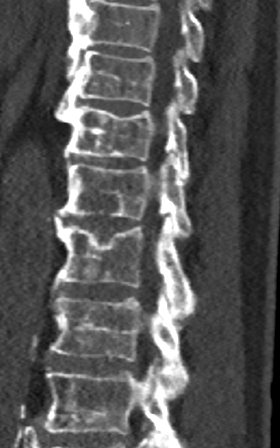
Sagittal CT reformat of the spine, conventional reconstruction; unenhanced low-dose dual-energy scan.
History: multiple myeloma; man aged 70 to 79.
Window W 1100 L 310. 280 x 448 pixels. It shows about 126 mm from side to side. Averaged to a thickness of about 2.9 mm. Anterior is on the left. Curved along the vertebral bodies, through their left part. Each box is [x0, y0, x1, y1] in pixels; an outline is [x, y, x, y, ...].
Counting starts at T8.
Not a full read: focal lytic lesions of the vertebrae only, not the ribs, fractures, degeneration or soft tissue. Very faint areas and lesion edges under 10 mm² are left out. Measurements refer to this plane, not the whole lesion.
The image shows T8 to L3.
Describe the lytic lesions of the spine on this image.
- Lytic lesion, 7 x 6 mm, seen as 2 separate areas, of which the first was measured, [84, 113, 96, 125] and [85, 135, 93, 144].
- Lytic lesion, 8 x 3 mm, at [130, 123, 137, 139].
- Lytic lesion, 25 x 16 mm, outline [81, 168, 87, 168, 94, 174, 90, 182, 92, 186, 105, 182, 100, 192, 113, 195, 116, 198, 117, 207, 115, 210, 106, 212, 103, 209, 95, 211, 80, 208, 80, 194, 86, 187, 86, 182, 80, 173].
- Lytic lesion, 7 x 5 mm, at [63, 338, 77, 349].
- Lytic lesion, 10 x 6 mm, at [56, 378, 68, 399].